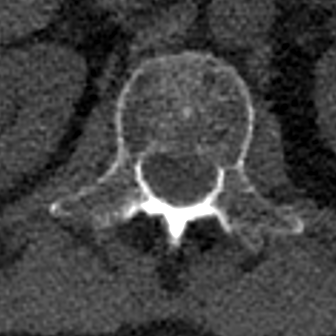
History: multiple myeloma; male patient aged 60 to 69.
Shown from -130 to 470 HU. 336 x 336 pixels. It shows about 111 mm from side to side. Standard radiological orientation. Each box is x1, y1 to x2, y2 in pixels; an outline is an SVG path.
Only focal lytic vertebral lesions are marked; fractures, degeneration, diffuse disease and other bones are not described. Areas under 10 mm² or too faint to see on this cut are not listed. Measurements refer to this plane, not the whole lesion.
Transverse CT image centered on the spine, monoenergetic 80 keV image; low-dose, no contrast.
The slice lies in the lumbar spine.
Recorded lesions:
| Label | Size on this cut | Position |
|---|---|---|
| lytic lesion | 1.6 x 0.8 cm | outline M127 104L137 111L139 126H142L145 121L148 122L145 148L141 151H130L126 146L124 110Z |
| lytic lesion | 0.8 x 0.3 cm | x1=135 y1=72 x2=154 y2=88 |
| lytic lesion | 0.5 x 0.3 cm | x1=202 y1=75 x2=216 y2=85 |